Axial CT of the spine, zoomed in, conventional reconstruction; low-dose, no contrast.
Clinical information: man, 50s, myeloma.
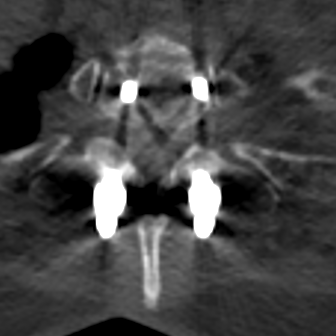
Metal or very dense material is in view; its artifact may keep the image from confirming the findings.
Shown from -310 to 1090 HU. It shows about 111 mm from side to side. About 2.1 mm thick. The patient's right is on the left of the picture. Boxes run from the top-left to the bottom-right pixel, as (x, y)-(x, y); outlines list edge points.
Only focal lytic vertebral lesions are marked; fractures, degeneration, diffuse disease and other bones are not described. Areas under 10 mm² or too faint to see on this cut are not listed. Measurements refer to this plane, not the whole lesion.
Region: cervical and thoracic spine.
Lesions:
No lytic lesion is recorded on this cut.